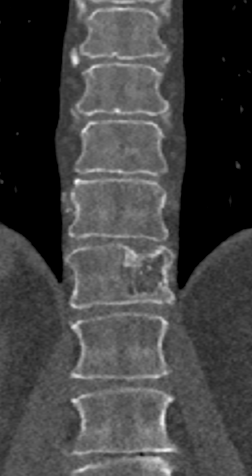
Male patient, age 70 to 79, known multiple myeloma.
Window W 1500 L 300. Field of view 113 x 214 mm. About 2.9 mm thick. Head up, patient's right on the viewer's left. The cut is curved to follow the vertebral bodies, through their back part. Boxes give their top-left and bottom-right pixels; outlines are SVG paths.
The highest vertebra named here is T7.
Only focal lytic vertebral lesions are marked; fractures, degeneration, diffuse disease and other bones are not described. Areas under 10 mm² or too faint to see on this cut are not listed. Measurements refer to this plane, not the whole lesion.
Coronal CT reformat of the spine, conventional image; low-dose technique without contrast.
The image shows T7 to L3.
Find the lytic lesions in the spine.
| Label | Size on this cut | Position |
|---|---|---|
| lytic lesion | 23 x 12 mm | outline M160 255L163 256V260L159 267L161 279L156 281L148 280L146 282L147 284L155 285L154 289L151 291L139 292L134 289L132 293L129 292L127 288L134 282L136 275L142 273L140 268L143 265V261L150 262Z |